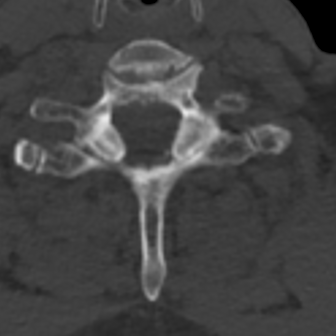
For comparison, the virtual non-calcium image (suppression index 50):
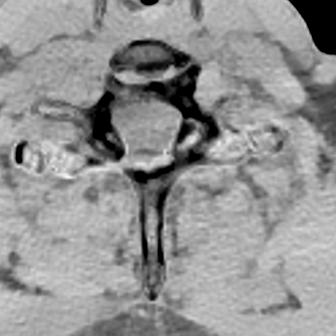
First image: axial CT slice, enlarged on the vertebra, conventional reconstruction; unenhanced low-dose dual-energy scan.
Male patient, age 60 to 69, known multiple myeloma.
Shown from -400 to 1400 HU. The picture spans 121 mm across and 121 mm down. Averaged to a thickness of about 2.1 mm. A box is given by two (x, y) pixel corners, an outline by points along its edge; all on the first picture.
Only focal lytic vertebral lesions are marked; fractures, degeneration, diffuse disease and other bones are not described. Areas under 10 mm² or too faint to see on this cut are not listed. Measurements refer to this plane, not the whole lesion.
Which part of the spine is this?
Cervical and thoracic spine.
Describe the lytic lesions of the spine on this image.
No focal lytic lesion is marked on this image.